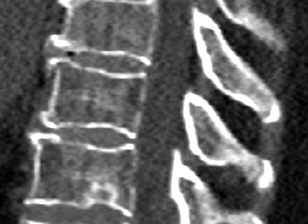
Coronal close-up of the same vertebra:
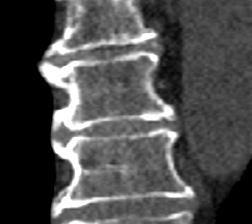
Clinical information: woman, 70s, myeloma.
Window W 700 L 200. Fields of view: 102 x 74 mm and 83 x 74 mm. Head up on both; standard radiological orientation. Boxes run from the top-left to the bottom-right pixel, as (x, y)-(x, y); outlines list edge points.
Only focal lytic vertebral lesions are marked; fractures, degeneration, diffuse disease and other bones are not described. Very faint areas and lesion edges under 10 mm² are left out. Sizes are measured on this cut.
Two enlarged CT reformats of a vertebra, sagittal then coronal, standard (polyenergetic) image; low-dose, no contrast.
Region: thoracic spine.
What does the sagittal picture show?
- Focal osteolytic lesion, 7 x 5 mm, at (57, 101)-(73, 118).
- Focal osteolytic lesion, 10 x 6 mm, outline (60, 64) (78, 70) (80, 87) (65, 88) (63, 86).
- Focal osteolytic lesion, 7 x 3 mm, at (127, 85)-(137, 105).
- Focal osteolytic lesion, 13 x 7 mm, outline (48, 143) (58, 146) (61, 164) (47, 179) (40, 180) (41, 161) (46, 157) (43, 149).
- Focal osteolytic lesion, 8 x 5 mm, seen as 2 separate areas, of which the first was measured, (119, 174)-(135, 197) and (122, 151)-(130, 167).
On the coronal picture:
Focal osteolytic lesion, 18 x 8 mm, outline (127, 62) (127, 87) (118, 81) (116, 75) (113, 75) (111, 80) (106, 76) (100, 76) (90, 86) (92, 81) (83, 80) (78, 74) (80, 66) (95, 66) (107, 70) (112, 67) (116, 68) (118, 63) (125, 65).
Focal osteolytic lesion, 6 x 4 mm, at (79, 154)-(94, 167).
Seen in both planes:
Sagittal (59, 64)-(81, 88) matches coronal (78, 62)-(128, 87); AP 7 mm, transverse 17 mm, craniocaudal 8 mm.